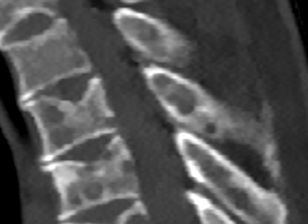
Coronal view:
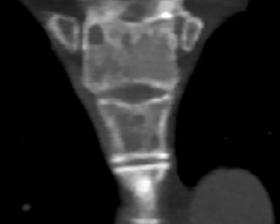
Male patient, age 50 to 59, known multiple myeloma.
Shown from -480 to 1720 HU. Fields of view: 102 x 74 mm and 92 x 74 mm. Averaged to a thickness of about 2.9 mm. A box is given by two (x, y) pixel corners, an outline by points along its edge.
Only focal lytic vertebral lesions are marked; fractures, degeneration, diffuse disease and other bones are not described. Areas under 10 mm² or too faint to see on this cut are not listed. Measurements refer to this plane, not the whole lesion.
Two enlarged CT reformats of a vertebra, sagittal then coronal, virtual monoenergetic reconstruction at 40 keV; non-contrast, dual-layer spectral CT.
The pictures show the thoracic spine.
Centered on T4. Neighbors in view: T2, T3, T5 and T6.
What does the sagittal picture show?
Partly shown osteolytic lesion, at (0, 0)-(13, 18). 8 x 6 mm osteolytic lesion, in 2 parts (size of the first), (50, 128)-(72, 146) and (44, 106)-(63, 121). Osteolytic lesion, 11 x 6 mm, at (91, 110)-(123, 128). 12 x 7 mm osteolytic lesion, at (78, 162)-(102, 198). Partly shown osteolytic lesion, at (126, 214)-(152, 223).
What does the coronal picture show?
Osteolytic lesion, 6 x 4 mm, at (89, 26)-(102, 43). Osteolytic lesion, 5 x 3 mm, at (121, 35)-(131, 48). Osteolytic lesion, 17 x 11 mm, outline (121, 113) (143, 117) (143, 123) (133, 126) (132, 130) (145, 143) (149, 143) (151, 138) (156, 136) (159, 141) (158, 146) (132, 151) (125, 150) (121, 129) (115, 118).